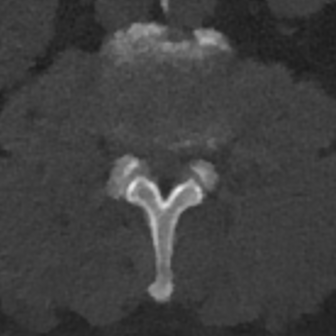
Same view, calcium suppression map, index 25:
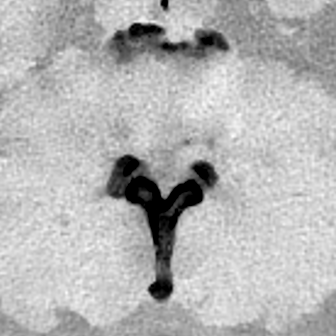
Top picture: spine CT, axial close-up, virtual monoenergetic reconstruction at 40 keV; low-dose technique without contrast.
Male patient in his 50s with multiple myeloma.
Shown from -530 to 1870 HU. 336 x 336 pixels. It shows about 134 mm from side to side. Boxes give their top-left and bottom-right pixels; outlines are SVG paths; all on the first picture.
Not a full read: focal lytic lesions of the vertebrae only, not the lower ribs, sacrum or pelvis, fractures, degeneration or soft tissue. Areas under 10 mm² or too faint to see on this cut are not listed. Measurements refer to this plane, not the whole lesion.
Lumbar spine.
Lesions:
No lytic lesion was outlined on this cut.